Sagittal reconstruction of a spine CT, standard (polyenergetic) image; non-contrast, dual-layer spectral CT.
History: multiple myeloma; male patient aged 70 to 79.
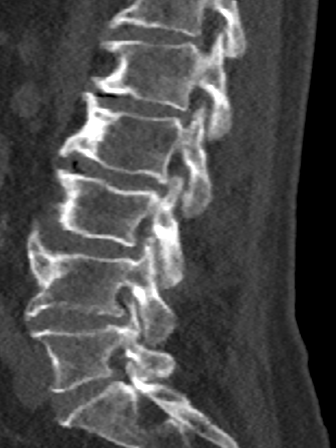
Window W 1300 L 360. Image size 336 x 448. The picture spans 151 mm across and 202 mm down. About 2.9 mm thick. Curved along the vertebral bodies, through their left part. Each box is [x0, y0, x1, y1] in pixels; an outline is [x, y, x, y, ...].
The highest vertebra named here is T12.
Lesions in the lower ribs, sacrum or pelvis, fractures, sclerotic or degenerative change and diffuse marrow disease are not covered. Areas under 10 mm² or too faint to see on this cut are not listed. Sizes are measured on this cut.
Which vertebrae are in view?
Levels shown: T12 to L5.
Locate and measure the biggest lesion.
10 x 8 mm lytic lesion, at [93, 192, 113, 209].